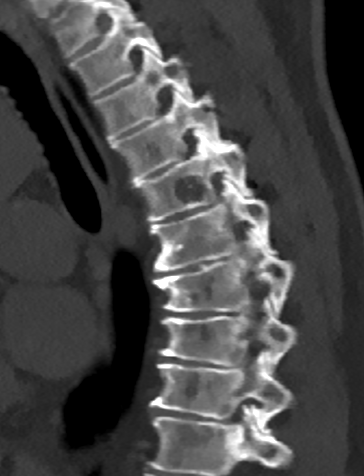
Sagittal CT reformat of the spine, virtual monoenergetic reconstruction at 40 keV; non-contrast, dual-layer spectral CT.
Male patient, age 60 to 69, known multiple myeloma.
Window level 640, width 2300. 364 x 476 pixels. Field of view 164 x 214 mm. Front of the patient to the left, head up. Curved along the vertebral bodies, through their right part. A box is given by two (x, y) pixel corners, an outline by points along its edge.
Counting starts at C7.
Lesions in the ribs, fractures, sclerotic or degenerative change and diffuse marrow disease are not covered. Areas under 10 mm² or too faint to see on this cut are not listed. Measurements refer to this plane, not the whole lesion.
Levels shown: C7 to T10.
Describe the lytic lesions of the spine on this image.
12 by 7 mm lytic lesion, at (136, 142)-(161, 157).
15 by 12 mm lytic lesion, at (175, 176)-(204, 202).
11 by 6 mm lytic lesion, at (186, 373)-(199, 396).